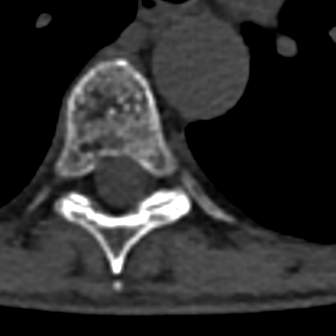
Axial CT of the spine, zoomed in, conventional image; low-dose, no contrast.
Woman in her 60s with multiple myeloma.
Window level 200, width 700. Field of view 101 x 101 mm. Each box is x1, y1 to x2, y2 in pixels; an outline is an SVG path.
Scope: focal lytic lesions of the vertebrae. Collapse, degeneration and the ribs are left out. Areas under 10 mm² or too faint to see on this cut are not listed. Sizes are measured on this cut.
Region: thoracic spine.
Recorded lesions:
Focal osteolytic lesion, 1.4 x 0.6 cm, at x1=81 y1=131 x2=125 y2=152. 1.1 x 0.9 cm focal osteolytic lesion, outline M94 89L104 97L115 98L116 102L122 105V111L119 113L113 106L105 110L101 116L89 119L88 114L97 105V99L91 95Z.
Total: two focal osteolytic lesions. Largest: 1.4 x 0.6 cm.